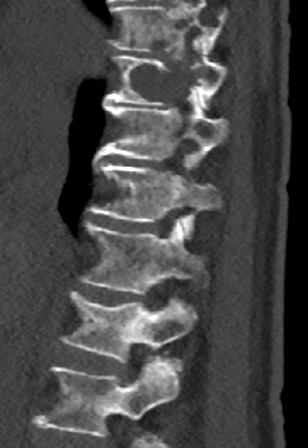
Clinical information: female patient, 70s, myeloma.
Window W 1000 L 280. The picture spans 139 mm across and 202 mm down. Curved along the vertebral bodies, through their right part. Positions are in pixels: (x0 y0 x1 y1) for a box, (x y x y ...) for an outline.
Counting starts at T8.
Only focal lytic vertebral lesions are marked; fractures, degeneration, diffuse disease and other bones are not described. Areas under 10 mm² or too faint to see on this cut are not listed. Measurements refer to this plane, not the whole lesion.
Sagittal reconstruction of a spine CT, conventional image; non-contrast, dual-layer spectral CT.
Levels shown: T8 to L3.
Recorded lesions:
Focal osteolytic lesion, 0.8 x 0.5 cm, at (151 40 166 50). 2.9 x 1.7 cm focal osteolytic lesion, outline (168 63 180 63 182 67 196 71 196 77 184 79 178 84 161 86 158 90 159 98 156 100 148 100 143 97 135 89 137 80 132 78 133 71 142 64 152 65 160 71 167 71 169 69); attenuation near 40 HU.
Total: two focal osteolytic lesions. The largest measures 2.9 x 1.7 cm.